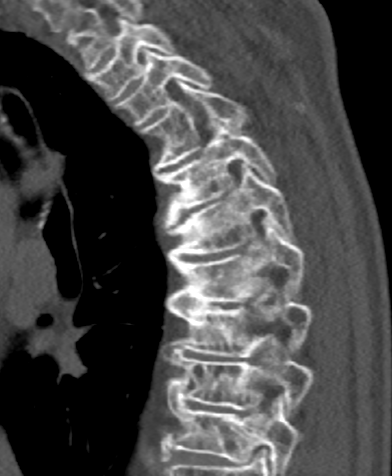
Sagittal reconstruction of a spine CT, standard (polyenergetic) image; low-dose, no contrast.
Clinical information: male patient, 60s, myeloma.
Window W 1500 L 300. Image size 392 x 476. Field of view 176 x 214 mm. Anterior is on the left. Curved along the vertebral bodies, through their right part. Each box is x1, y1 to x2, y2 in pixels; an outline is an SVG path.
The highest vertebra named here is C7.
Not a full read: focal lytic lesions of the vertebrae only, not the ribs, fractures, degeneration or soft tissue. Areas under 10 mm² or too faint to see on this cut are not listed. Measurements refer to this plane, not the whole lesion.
Levels shown: C7 to T11.
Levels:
C7: x1=32 y1=0 x2=70 y2=31; T1: x1=66 y1=0 x2=143 y2=69; T2: x1=86 y1=19 x2=173 y2=99; T3: x1=118 y1=50 x2=212 y2=124; T4: x1=143 y1=82 x2=247 y2=169; T5: x1=157 y1=122 x2=275 y2=220; T6: x1=166 y1=165 x2=293 y2=255; T7: x1=169 y1=218 x2=303 y2=305; T8: x1=168 y1=298 x2=312 y2=357; T9: x1=168 y1=350 x2=312 y2=412; T10: x1=161 y1=396 x2=299 y2=475; T11: x1=168 y1=451 x2=268 y2=475
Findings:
| Label | Size on this cut | Position |
|---|---|---|
| focal lytic lesion | partly visible | x1=44 y1=0 x2=62 y2=16 |
| focal lytic lesion | 8 mm | x1=81 y1=13 x2=91 y2=28 |
| focal lytic lesion | 5 mm | x1=113 y1=63 x2=122 y2=71 |
| focal lytic lesion | 6 mm | x1=122 y1=47 x2=128 y2=58 |
| focal lytic lesion | 6 mm | x1=135 y1=99 x2=147 y2=112 |
| focal lytic lesion | 12 mm, attenuation near 90 HU | outline M180 113L184 115V120L188 125V132L183 133L181 136L176 133L168 132L163 127V123L169 120L173 124L172 128L174 130L178 128L181 125L179 119Z |
| focal lytic lesion | 4 mm | x1=210 y1=183 x2=217 y2=191 |
| focal lytic lesion | 8 mm | x1=228 y1=228 x2=240 y2=242 |
| focal lytic lesion | 8 mm | seen as 3 separate areas, of which the first was measured, x1=213 y1=384 x2=225 y2=400, x1=213 y1=366 x2=223 y2=377 and x1=195 y1=366 x2=201 y2=376 |
| focal lytic lesion | 13 mm | seen as 2 separate areas, of which the first was measured, x1=221 y1=425 x2=234 y2=451 and x1=196 y1=418 x2=208 y2=428 |
| focal lytic lesion | 5 mm | x1=281 y1=434 x2=288 y2=443 |
| focal lytic lesion | partly visible | seen as 2 separate areas, x1=200 y1=471 x2=214 y2=475 and x1=185 y1=469 x2=193 y2=475 |